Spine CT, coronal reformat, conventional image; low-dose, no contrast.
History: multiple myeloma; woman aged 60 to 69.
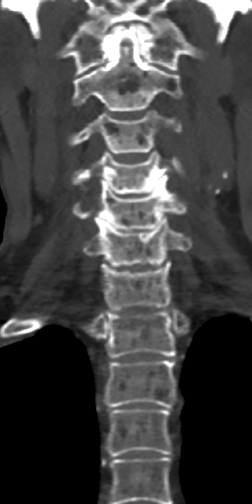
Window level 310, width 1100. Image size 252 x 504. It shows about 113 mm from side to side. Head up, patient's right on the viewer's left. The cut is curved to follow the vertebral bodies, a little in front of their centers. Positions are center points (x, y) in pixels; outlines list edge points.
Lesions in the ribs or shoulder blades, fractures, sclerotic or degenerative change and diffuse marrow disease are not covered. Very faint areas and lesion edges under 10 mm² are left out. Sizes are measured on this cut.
Levels shown: C1 to T4.
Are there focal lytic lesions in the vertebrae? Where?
11 by 9 mm osteolytic lesion, at center (128, 84). 7 by 5 mm osteolytic lesion, at center (111, 127). Osteolytic lesion, 5 by 4 mm, at center (141, 139). Osteolytic lesion, 4 by 3 mm, at center (137, 284). Osteolytic lesion, 8 by 3 mm, at center (145, 329). 7 by 5 mm osteolytic lesion, at center (161, 394). Osteolytic lesion, 8 by 4 mm, at center (121, 428).
In all, seven osteolytic lesions on this image. The largest measures 11 by 9 mm.